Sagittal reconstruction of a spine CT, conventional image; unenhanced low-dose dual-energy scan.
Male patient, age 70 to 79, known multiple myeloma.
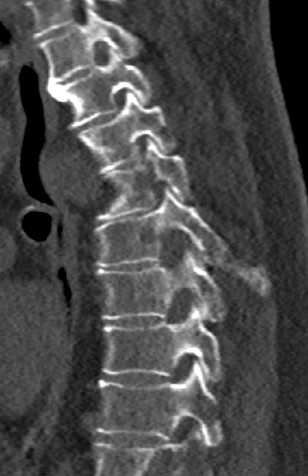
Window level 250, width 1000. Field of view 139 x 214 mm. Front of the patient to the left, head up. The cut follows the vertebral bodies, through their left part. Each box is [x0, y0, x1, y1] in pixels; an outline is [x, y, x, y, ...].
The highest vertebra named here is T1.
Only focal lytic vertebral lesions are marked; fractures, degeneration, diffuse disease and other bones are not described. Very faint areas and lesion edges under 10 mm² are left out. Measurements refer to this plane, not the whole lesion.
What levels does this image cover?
The image shows T1 to T10.
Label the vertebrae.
T1: [26, 0, 121, 36]
T2: [40, 10, 137, 86]
T3: [49, 51, 150, 127]
T4: [79, 94, 176, 169]
T5: [99, 140, 191, 219]
T6: [96, 191, 269, 294]
T7: [99, 253, 226, 321]
T8: [103, 307, 221, 380]
T9: [99, 363, 221, 446]
T10: [94, 431, 212, 475]
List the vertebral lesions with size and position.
5 by 4 mm focal osteolytic lesion, at [63, 58, 71, 66].
14 by 7 mm focal osteolytic lesion, at [93, 79, 110, 109].
13 by 7 mm focal osteolytic lesion, at [134, 172, 151, 199].
8 by 7 mm focal osteolytic lesion, at [140, 227, 154, 242].
20 by 8 mm focal osteolytic lesion, outline [135, 349, 139, 353, 139, 358, 156, 361, 153, 363, 138, 361, 136, 367, 114, 369, 115, 366, 112, 364, 114, 356, 122, 354, 125, 356, 125, 361, 132, 360, 134, 358].
Partly shown focal osteolytic lesion, in 3 parts, [144, 450, 176, 475], [182, 440, 202, 475] and [114, 452, 134, 475].